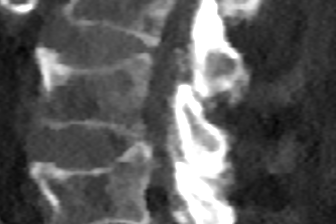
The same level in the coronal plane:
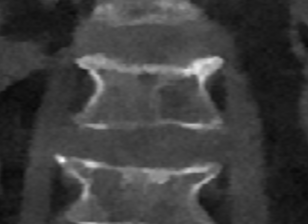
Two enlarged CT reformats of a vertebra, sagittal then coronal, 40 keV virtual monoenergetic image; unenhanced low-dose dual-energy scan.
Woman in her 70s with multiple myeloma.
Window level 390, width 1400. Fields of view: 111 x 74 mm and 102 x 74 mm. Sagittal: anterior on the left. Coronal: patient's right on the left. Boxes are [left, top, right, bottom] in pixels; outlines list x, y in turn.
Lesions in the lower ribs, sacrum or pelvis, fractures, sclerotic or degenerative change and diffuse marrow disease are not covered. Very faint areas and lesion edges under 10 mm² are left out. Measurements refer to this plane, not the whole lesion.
Region: thoracic and lumbar spine.
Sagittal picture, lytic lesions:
15 x 12 mm focal osteolytic lesion, at [58, 79, 99, 119]. Focal osteolytic lesion, 14 x 9 mm, at [83, 174, 110, 210].
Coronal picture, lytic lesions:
6 x 4 mm focal osteolytic lesion, at [138, 73, 157, 85]. 17 x 11 mm focal osteolytic lesion, at [160, 78, 195, 119].
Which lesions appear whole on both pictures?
The lesion at [58, 79, 99, 119] (sagittal) is the one at [160, 78, 195, 119] (coronal): 14 mm front to back, 12 mm side to side, 14 mm tall.